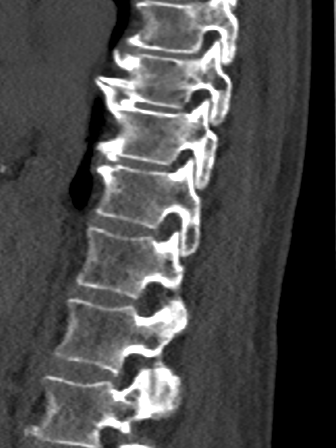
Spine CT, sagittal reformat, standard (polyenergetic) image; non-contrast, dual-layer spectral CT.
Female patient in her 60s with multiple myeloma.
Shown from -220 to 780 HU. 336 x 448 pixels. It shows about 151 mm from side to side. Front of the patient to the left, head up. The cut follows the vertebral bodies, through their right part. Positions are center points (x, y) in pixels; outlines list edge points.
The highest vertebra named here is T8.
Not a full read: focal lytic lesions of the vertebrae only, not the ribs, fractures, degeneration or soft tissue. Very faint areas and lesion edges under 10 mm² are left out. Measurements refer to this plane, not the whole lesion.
The image shows T8 to L2.
Findings:
Focal osteolytic lesion, 0.7 x 0.3 cm, at center (96, 272). Focal osteolytic lesion, 1.0 x 0.7 cm, at center (125, 257).
Total: two focal osteolytic lesions. The largest measures 1.0 x 0.7 cm.